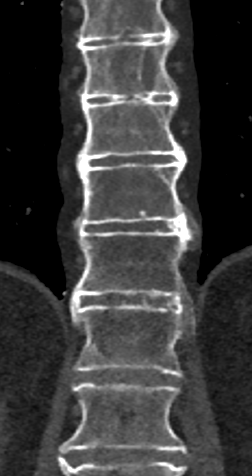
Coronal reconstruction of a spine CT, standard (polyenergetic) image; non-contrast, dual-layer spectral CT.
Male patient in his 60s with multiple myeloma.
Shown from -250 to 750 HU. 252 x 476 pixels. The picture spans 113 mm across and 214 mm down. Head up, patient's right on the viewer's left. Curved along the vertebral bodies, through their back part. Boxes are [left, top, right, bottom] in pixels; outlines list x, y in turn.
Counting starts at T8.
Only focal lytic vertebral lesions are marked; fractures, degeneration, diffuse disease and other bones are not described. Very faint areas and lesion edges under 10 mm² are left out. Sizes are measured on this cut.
Vertebrae in view: T8 to L3.
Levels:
T8: [78, 0, 175, 43]; T9: [78, 38, 177, 100]; T10: [78, 99, 184, 161]; T11: [76, 159, 186, 228]; T12: [72, 229, 192, 301]; L1: [70, 301, 184, 375]; L2: [59, 384, 186, 452]; L3: [59, 459, 185, 475]
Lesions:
Lytic lesion, partly visible, seen as 2 separate areas, outline [122, 0, 148, 0, 151, 2, 151, 8, 147, 14, 151, 17, 150, 30, 148, 30, 146, 22, 144, 28, 140, 25, 130, 26, 126, 22, 122, 24, 120, 21, 122, 14, 130, 11, 124, 8] and [104, 16, 112, 31]. Lytic lesion, 20 mm, seen as 2 separate areas, of which the first was measured, outline [133, 46, 137, 46, 140, 51, 131, 52, 129, 54, 131, 60, 125, 62, 123, 72, 126, 75, 134, 72, 136, 76, 126, 89, 121, 85, 114, 84, 115, 71, 111, 69, 111, 60, 113, 58, 114, 50, 126, 49] and outline [146, 50, 153, 55, 153, 85, 151, 89, 146, 89, 141, 80]. Lytic lesion, 38 mm, outline [120, 168, 129, 171, 133, 169, 135, 176, 137, 171, 141, 175, 150, 169, 162, 180, 170, 198, 164, 204, 161, 214, 149, 215, 135, 203, 131, 207, 131, 217, 123, 206, 117, 207, 121, 213, 116, 215, 115, 196, 109, 196, 105, 191, 103, 206, 107, 207, 106, 201, 109, 199, 107, 207, 110, 212, 103, 212, 98, 219, 91, 218, 92, 208, 98, 208, 98, 198, 94, 196, 102, 189, 94, 189, 99, 177, 97, 174, 92, 176, 91, 173]. Lytic lesion, 38 mm, seen as 2 separate areas, of which the first was measured, outline [112, 236, 162, 237, 163, 240, 165, 237, 172, 238, 173, 247, 162, 250, 173, 274, 173, 288, 138, 288, 135, 264, 131, 257, 122, 252, 119, 256, 113, 253, 112, 262, 106, 262, 110, 264, 110, 272, 107, 273, 109, 267, 102, 262, 102, 243] and [126, 266, 132, 276]. 39 mm lytic lesion, outline [110, 309, 122, 311, 125, 318, 129, 312, 170, 313, 175, 328, 169, 327, 164, 352, 158, 353, 157, 362, 133, 354, 131, 359, 116, 352, 113, 356, 106, 356, 98, 350, 98, 345, 91, 339, 95, 325, 91, 314].
In all, five lytic lesions on this image.